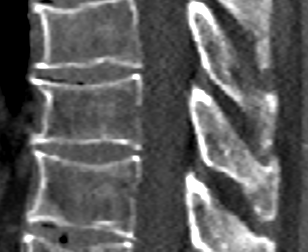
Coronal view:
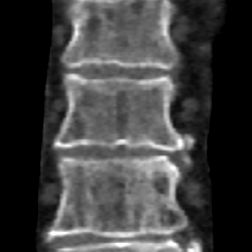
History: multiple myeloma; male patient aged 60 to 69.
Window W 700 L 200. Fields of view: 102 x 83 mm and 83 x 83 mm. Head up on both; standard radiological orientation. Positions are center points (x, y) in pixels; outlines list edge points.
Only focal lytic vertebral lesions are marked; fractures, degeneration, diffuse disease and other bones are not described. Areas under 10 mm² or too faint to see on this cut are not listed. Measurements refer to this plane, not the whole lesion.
Two enlarged CT reformats of a vertebra, sagittal then coronal, conventional image; unenhanced low-dose dual-energy scan.
Region: thoracic spine.
Centered on T9. Also in view: T7, T8, T10 and T11.
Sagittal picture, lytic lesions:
12 x 8 mm lytic lesion, outline (55, 101) (60, 103) (59, 109) (70, 121) (68, 133) (62, 129) (52, 134) (47, 132) (54, 123) (56, 115) (53, 111) (53, 103); attenuation near 20 HU. 11 x 6 mm lytic lesion, at center (58, 194); attenuation near 10 HU.
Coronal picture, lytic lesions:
Lytic lesion, 10 x 4 mm, at center (93, 19). Lytic lesion, partly shown, at center (136, 6). 6 x 4 mm lytic lesion, at center (76, 127). 4 x 3 mm lytic lesion, at center (120, 101). Lytic lesion, 6 x 5 mm, at center (159, 185). Lytic lesion, 6 x 5 mm, at center (170, 218).